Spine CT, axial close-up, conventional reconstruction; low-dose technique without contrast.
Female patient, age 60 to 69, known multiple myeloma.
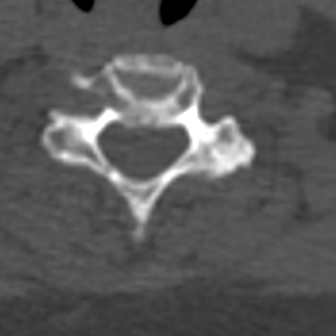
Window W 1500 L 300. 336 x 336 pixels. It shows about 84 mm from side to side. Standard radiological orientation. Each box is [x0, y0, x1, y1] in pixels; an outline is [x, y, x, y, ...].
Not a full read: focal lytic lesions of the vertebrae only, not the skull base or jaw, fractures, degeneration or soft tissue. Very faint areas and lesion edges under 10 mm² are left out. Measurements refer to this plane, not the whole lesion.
Cervical spine.
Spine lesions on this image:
No focal lytic lesion is marked on this image.